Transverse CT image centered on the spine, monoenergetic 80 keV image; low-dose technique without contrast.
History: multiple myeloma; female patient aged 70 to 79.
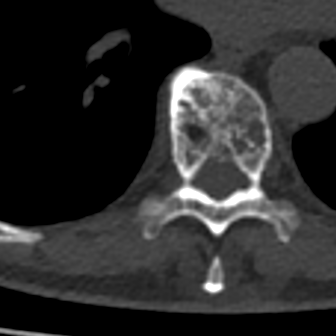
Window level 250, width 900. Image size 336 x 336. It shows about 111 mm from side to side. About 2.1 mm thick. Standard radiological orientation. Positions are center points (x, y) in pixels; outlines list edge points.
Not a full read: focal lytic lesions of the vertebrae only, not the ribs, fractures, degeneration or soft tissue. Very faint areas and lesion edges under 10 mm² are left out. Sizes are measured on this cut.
Region: thoracic spine.
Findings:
Lytic lesion, 1.0 x 0.6 cm, at center (194, 133). 1.2 x 0.7 cm lytic lesion, outline (252, 121) (258, 121) (262, 125) (265, 139) (257, 145) (250, 138) (246, 138) (244, 141) (247, 148) (243, 152) (238, 152) (233, 141) (247, 132) (248, 125).
In all, two lytic lesions on this image. The largest measures 1.2 x 0.7 cm.